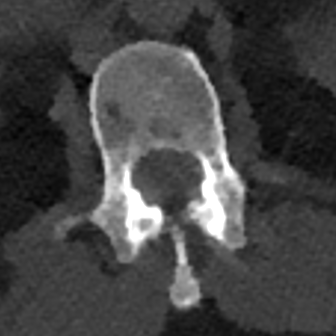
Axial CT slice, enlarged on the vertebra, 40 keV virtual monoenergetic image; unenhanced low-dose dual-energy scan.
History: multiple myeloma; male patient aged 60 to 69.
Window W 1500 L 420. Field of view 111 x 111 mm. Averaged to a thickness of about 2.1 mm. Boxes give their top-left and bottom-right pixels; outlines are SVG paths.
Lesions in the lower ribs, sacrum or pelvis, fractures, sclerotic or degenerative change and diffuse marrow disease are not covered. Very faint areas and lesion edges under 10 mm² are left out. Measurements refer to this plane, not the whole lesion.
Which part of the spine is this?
Region: thoracic and lumbar spine.
The vertebra's cross-section is at x1=56 y1=41 x2=246 y2=261.
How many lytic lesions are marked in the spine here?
One osteolytic lesion.
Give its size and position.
- 7 mm osteolytic lesion, at x1=106 y1=104 x2=119 y2=121.